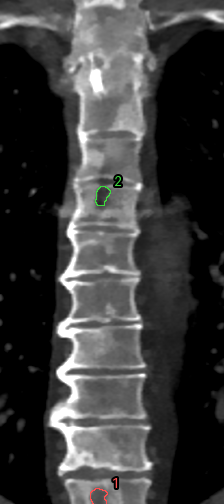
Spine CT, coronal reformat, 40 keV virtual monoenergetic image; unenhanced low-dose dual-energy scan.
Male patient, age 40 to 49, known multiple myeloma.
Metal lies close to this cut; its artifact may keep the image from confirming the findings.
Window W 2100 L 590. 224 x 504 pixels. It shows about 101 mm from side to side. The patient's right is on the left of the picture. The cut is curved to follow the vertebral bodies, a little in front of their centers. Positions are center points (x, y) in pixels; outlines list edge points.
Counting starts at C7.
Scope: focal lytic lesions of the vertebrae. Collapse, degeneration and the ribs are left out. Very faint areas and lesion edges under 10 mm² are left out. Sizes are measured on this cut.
The image shows C7 to T11.
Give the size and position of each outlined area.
1. Lytic lesion, partly visible, at center (98, 496).
2. Lytic lesion, 8 x 5 mm, at center (102, 195).